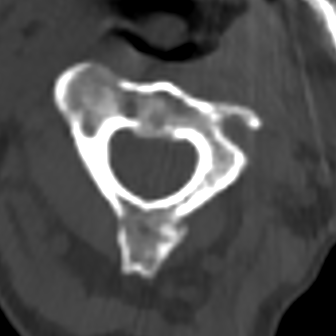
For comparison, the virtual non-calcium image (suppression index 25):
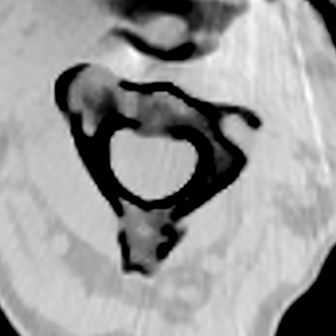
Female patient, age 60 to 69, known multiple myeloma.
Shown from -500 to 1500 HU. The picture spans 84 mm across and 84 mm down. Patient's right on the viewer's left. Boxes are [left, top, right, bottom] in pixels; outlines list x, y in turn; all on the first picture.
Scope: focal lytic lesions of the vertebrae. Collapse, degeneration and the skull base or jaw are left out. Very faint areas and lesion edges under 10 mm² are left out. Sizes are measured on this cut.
Top picture: spine CT, axial close-up, virtual monoenergetic reconstruction at 40 keV; non-contrast, dual-layer spectral CT.
This is C2.
Vertebra: [55, 63, 261, 277].
Lesions:
- 7 mm focal lytic lesion, outline [123, 91, 131, 91, 136, 96, 134, 117, 122, 112].
- 8 mm focal lytic lesion, at [161, 91, 187, 113].